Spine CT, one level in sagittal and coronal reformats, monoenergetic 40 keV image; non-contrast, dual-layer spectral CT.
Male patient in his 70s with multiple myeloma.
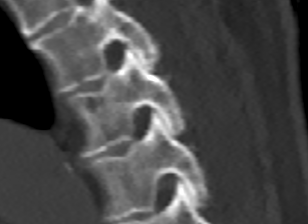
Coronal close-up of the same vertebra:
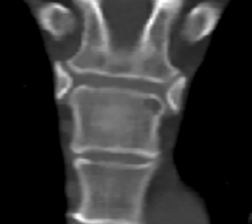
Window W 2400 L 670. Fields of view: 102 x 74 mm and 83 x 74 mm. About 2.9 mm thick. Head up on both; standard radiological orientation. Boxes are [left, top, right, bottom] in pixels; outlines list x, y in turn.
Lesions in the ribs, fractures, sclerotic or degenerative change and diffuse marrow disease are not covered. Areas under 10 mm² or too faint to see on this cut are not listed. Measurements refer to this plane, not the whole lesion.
Region: thoracic spine.
The pictures are centered on T4. Neighbors in view: T2, T3, T5 and T6.
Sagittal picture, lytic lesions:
| Label | Size on this cut | Position |
|---|---|---|
| focal lytic lesion | 6 x 4 mm | [89, 97, 103, 110] |
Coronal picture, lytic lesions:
| Label | Size on this cut | Position |
|---|---|---|
| focal lytic lesion | 6 x 4 mm | [144, 99, 160, 112] |
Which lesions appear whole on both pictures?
The lesion at [89, 97, 103, 110] (sagittal) is the one at [144, 99, 160, 112] (coronal): 5 mm front to back, 5 mm side to side, 4 mm tall.